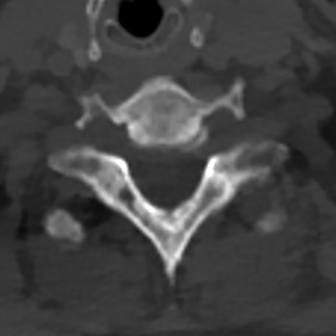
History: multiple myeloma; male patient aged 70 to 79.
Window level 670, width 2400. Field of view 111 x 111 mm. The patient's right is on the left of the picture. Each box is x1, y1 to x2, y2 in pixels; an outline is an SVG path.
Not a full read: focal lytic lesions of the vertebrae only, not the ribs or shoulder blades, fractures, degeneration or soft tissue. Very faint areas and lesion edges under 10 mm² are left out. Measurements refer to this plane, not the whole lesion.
Transverse CT image centered on the spine, virtual monoenergetic reconstruction at 40 keV; non-contrast, dual-layer spectral CT.
Region: cervical and thoracic spine.
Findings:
| Label | Size on this cut | Position |
|---|---|---|
| osteolytic lesion | 0.6 x 0.4 cm | x1=119 y1=186 x2=133 y2=202 |